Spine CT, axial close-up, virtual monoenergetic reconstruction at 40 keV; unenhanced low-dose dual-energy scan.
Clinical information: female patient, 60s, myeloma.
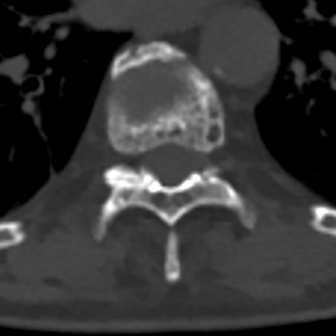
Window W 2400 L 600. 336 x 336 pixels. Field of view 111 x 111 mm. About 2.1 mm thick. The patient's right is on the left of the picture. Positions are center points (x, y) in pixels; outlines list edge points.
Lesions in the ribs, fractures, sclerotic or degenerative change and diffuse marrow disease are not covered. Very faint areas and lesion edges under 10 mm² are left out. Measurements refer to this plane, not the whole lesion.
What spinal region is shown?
Region: thoracic spine.
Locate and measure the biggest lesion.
- Osteolytic lesion, 6 x 4 mm, at center (213, 133).